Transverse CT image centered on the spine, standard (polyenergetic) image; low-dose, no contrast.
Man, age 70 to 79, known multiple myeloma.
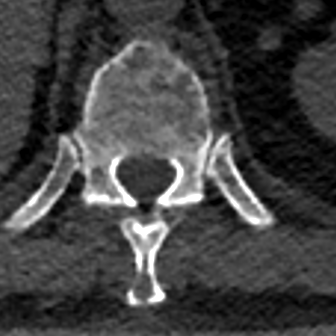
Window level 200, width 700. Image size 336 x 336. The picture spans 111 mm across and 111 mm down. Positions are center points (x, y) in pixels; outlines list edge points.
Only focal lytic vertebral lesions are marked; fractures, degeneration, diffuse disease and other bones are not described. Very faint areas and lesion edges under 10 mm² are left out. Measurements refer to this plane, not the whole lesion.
Thoracic spine.
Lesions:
Focal lytic lesion, 8 x 5 mm, at center (136, 58). 13 x 6 mm focal lytic lesion, at center (169, 83); about 50 HU inside.
Total: two focal lytic lesions. Largest: 13 x 6 mm.